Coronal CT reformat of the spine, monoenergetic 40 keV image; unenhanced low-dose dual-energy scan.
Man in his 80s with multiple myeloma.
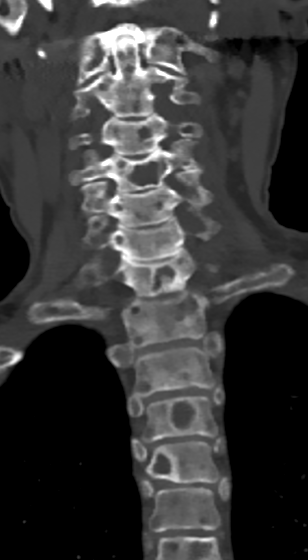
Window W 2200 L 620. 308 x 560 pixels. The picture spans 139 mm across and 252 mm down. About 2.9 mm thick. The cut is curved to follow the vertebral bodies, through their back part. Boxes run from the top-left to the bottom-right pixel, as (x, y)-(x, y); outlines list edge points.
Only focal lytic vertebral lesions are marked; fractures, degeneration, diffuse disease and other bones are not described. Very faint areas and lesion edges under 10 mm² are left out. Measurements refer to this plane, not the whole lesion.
The image shows C1 to T6.
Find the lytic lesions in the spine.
9 by 4 mm lytic lesion, at (89, 49)-(100, 67). Lytic lesion, 6 by 5 mm, at (164, 80)-(174, 92). Lytic lesion, 8 by 6 mm, at (138, 127)-(150, 142). Lytic lesion, 18 by 10 mm, at (129, 158)-(165, 185). Lytic lesion, 12 by 7 mm, at (153, 267)-(174, 289). 6 by 4 mm lytic lesion, at (188, 296)-(196, 308). Lytic lesion, 5 by 3 mm, at (140, 383)-(150, 390). Lytic lesion, 12 by 11 mm, at (171, 402)-(195, 428). 10 by 8 mm lytic lesion, at (153, 455)-(170, 473). Lytic lesion, partly visible, at (188, 542)-(210, 559).
Total: ten lytic lesions.